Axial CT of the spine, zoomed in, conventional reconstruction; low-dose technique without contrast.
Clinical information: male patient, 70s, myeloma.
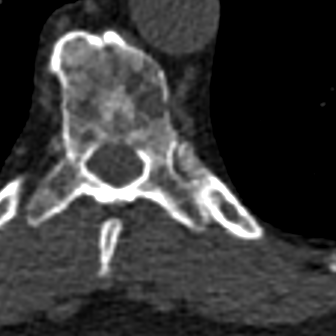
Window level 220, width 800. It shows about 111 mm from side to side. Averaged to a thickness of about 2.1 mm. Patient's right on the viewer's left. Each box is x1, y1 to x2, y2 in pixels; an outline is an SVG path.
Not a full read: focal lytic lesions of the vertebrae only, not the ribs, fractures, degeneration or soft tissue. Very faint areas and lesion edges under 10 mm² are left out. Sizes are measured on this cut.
Thoracic spine.
The vertebra's cross-section is at x1=28 y1=32 x2=207 y2=229.
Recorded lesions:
Focal lytic lesion, 8 x 7 mm, at x1=75 y1=98 x2=98 y2=120. Focal lytic lesion, 5 x 3 mm, at x1=81 y1=130 x2=94 y2=141. Focal lytic lesion, 19 x 10 mm, outline M129 71L142 72V80L139 84L141 91L151 85L160 90V98L169 106L161 117L152 119L144 111L137 109L134 95L125 91Z; about 20 HU inside.
Total: three focal lytic lesions. Largest: 19 x 10 mm.